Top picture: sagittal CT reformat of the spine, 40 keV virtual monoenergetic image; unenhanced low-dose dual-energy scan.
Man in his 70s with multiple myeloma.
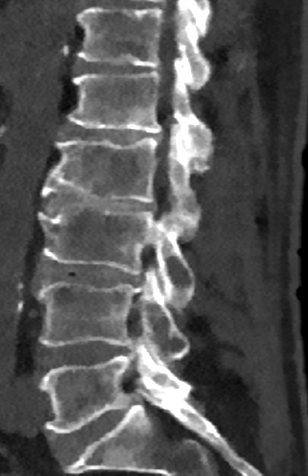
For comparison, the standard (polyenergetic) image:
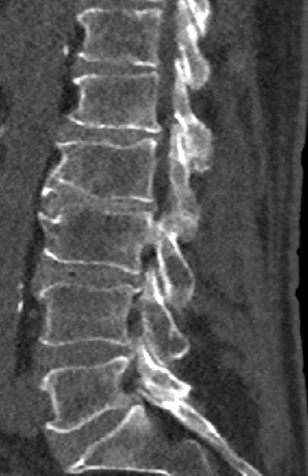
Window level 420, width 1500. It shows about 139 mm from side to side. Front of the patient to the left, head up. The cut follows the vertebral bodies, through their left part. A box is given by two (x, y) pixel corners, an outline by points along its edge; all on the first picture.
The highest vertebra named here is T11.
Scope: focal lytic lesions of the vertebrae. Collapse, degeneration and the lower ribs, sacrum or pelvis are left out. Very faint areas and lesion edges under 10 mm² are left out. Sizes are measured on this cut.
The image shows T11 to L5.
Spine lesions on this image:
Lytic lesion, 1.5 x 0.8 cm, at (166, 256)-(189, 285). Lytic lesion, 1.0 x 0.6 cm, at (162, 339)-(182, 352).
Summary: two lytic lesions. The largest measures 1.5 x 0.8 cm.